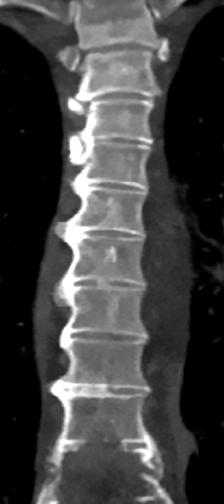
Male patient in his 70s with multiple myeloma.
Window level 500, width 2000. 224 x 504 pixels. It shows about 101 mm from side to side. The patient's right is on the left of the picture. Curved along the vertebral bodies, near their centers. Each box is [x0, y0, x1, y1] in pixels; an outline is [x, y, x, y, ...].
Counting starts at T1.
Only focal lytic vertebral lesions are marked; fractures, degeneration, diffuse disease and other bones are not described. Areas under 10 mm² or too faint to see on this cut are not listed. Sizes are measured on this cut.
Coronal CT reformat of the spine, monoenergetic 40 keV image; low-dose technique without contrast.
Vertebrae in view: T1 to T10.
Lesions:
[{"label": "focal lytic lesion", "size": "9 mm", "location": "[116, 246, 128, 265]"},
{"label": "focal lytic lesion", "size": "10 mm", "location": "[73, 401, 95, 413]"},
{"label": "focal lytic lesion", "size": "partly visible", "location": "seen as 2 separate areas, outline [67, 453, 138, 454, 139, 462, 147, 470, 140, 476, 148, 491, 132, 498, 141, 503, 60, 503, 65, 482, 62, 460] and [146, 500, 163, 503]"}]